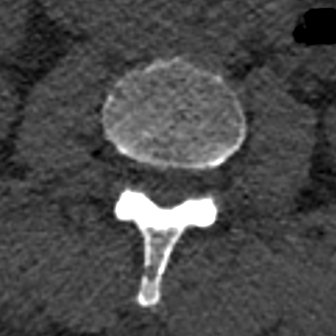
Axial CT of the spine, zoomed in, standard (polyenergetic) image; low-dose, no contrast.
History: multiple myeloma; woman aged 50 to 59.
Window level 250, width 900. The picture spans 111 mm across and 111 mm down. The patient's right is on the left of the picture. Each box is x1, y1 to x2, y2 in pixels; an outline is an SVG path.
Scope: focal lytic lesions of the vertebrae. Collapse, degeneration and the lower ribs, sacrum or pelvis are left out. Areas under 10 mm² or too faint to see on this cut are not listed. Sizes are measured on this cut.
Region: lumbar spine.
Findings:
No lytic lesion is recorded on this cut.